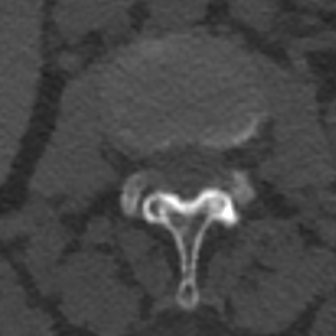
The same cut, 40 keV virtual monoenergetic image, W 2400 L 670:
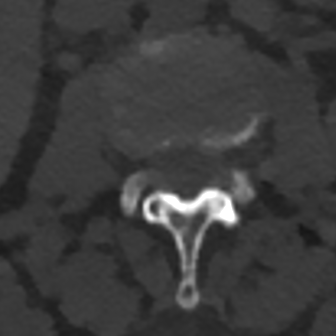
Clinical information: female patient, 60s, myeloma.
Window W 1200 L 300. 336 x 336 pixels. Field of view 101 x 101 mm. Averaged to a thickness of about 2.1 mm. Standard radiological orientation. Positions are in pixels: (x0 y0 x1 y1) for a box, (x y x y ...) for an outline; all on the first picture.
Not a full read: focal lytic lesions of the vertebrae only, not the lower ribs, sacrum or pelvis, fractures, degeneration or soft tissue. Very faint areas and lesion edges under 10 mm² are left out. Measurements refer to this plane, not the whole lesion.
Top picture: spine CT, axial close-up, 80 keV virtual monoenergetic image; non-contrast, dual-layer spectral CT.
Lumbar spine.
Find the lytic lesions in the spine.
No lytic lesion was outlined on this cut.